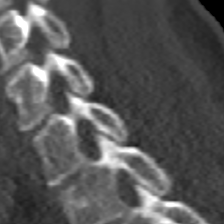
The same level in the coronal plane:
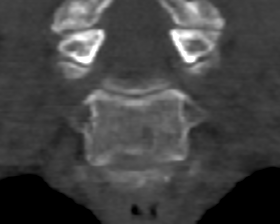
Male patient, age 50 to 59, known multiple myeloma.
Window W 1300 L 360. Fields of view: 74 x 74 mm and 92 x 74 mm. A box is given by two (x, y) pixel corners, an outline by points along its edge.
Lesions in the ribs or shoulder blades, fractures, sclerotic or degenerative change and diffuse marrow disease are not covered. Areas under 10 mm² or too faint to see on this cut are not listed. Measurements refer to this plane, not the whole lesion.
Sagittal and coronal CT close-ups of one vertebra, conventional reconstruction; unenhanced low-dose dual-energy scan.
Region: cervical and thoracic spine.
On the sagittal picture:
0.5 x 0.4 cm focal osteolytic lesion, at (2, 36)-(13, 48).
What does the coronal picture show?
0.6 x 0.3 cm focal osteolytic lesion, at (161, 130)-(180, 141).